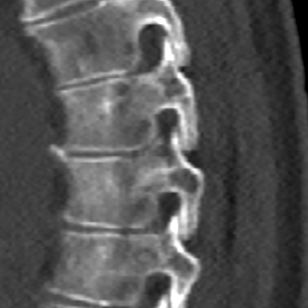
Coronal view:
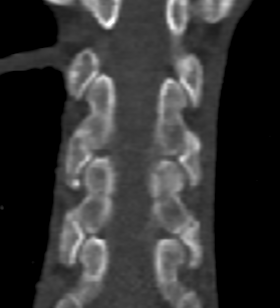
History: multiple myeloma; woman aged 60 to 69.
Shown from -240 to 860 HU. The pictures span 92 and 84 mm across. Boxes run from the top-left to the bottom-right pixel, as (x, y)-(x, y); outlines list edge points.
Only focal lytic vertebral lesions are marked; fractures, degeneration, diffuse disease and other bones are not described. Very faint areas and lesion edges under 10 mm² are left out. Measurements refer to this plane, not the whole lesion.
Spine CT, one level in sagittal and coronal reformats, conventional image; unenhanced low-dose dual-energy scan.
The pictures show the thoracic spine.
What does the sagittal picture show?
- Focal lytic lesion, 6 x 4 mm, at (83, 33)-(95, 53).
- Focal lytic lesion, 7 x 3 mm, at (132, 120)-(147, 140).
- Focal lytic lesion, 5 x 3 mm, at (132, 199)-(144, 214).
- Focal lytic lesion, 8 x 4 mm, at (114, 278)-(137, 299).
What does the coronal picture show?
- Focal lytic lesion, 6 x 4 mm, at (170, 126)-(182, 144).
- Focal lytic lesion, 4 x 4 mm, at (167, 204)-(179, 216).
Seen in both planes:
Sagittal (132, 120)-(147, 140) matches coronal (170, 126)-(182, 144); AP 5 mm, transverse 4 mm, craniocaudal 6 mm.
Sagittal (132, 199)-(144, 214) matches coronal (167, 204)-(179, 216); AP 4 mm, transverse 4 mm, craniocaudal 5 mm.